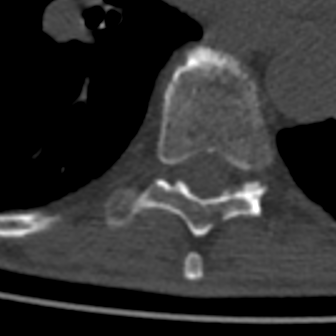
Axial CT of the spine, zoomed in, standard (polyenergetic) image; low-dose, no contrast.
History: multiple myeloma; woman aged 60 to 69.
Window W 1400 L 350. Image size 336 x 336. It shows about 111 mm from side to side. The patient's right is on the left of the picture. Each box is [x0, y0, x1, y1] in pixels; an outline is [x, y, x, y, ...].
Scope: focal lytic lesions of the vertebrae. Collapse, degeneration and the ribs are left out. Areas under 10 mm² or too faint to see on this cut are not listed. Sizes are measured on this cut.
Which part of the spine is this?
Region: thoracic spine.
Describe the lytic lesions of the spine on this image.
10 by 4 mm focal lytic lesion, at [210, 81, 237, 93].